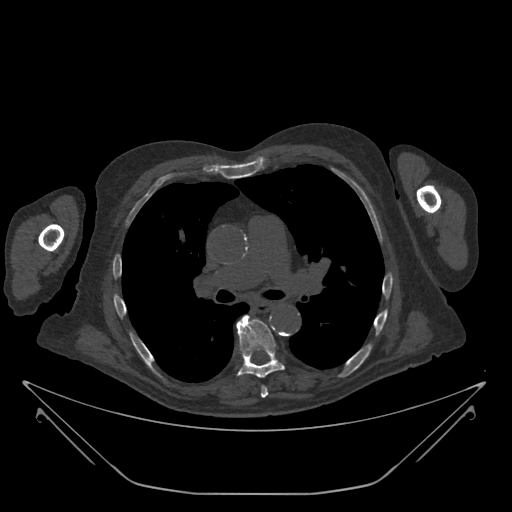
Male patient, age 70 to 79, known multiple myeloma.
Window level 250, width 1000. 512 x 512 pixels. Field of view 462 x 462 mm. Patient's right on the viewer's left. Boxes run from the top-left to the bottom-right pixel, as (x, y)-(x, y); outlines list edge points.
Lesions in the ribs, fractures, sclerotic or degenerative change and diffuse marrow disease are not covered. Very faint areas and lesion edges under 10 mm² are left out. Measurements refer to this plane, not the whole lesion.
Transverse CT image of the body, standard (polyenergetic) image; low-dose, no contrast.
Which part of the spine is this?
The slice lies in the thoracic spine.
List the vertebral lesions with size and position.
No lytic lesion is recorded on this cut.